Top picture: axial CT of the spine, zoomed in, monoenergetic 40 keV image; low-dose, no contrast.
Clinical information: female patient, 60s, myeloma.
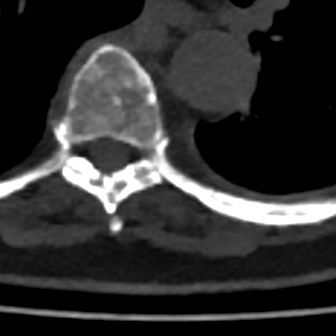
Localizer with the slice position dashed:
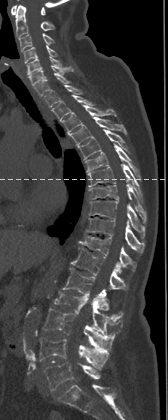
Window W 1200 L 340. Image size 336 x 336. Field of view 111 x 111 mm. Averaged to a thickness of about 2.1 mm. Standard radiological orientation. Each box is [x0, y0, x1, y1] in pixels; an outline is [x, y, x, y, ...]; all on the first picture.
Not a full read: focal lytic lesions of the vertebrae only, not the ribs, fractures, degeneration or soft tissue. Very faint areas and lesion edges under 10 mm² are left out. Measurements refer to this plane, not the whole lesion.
The slice cuts parts of T7 and T8.
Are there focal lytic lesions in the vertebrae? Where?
| Finding | Size | Location |
|---|---|---|
| lytic lesion | 8 x 7 mm | [119, 88, 141, 110] |